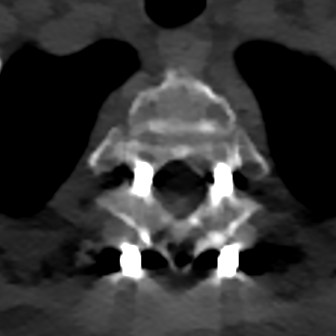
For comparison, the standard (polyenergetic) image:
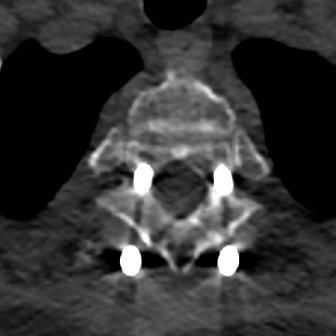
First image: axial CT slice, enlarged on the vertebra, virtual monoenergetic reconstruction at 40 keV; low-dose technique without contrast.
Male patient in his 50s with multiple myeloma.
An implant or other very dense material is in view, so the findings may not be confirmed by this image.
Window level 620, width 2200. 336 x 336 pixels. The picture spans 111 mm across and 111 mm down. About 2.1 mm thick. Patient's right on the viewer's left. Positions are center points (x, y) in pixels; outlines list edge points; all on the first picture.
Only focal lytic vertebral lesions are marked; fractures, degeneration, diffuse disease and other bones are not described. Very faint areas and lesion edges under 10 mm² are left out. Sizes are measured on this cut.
Thoracic spine.
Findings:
Osteolytic lesion, 10 x 6 mm, at center (151, 110).
Osteolytic lesion, 9 x 6 mm, at center (217, 115).